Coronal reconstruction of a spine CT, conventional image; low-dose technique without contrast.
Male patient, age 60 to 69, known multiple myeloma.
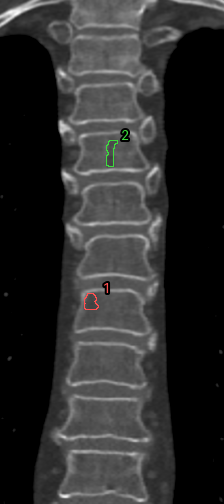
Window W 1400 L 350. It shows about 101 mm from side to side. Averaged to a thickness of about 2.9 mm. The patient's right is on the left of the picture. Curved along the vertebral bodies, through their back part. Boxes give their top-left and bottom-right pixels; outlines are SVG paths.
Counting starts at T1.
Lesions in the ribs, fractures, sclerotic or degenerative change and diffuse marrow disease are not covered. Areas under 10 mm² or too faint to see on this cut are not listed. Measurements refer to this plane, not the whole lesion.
The image shows T1 to T10.
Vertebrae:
T1: x1=70 y1=0 x2=148 y2=29; T2: x1=68 y1=34 x2=142 y2=76; T3: x1=68 y1=82 x2=142 y2=124; T4: x1=72 y1=130 x2=149 y2=175; T5: x1=73 y1=182 x2=151 y2=226; T6: x1=77 y1=234 x2=153 y2=280; T7: x1=72 y1=288 x2=150 y2=334; T8: x1=66 y1=342 x2=144 y2=387; T9: x1=57 y1=395 x2=151 y2=441; T10: x1=57 y1=450 x2=147 y2=501
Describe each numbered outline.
1. 7 mm focal osteolytic lesion, at x1=85 y1=294 x2=97 y2=308.
2. Focal osteolytic lesion, 12 mm, at x1=107 y1=141 x2=116 y2=165.